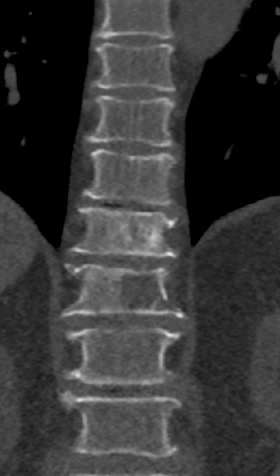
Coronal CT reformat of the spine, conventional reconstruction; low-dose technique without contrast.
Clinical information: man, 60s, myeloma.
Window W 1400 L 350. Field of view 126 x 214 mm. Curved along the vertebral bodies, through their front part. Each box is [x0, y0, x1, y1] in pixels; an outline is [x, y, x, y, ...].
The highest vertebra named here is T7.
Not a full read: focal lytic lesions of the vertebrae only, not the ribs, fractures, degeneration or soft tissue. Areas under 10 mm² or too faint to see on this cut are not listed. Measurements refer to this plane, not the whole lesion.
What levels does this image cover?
Levels shown: T7 to L3.
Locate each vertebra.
T7: [98, 0, 173, 38]; T8: [94, 44, 175, 90]; T9: [87, 95, 175, 145]; T10: [85, 149, 175, 205]; T11: [72, 208, 177, 256]; T12: [62, 264, 185, 317]; L1: [64, 328, 179, 385]; L2: [61, 392, 180, 457]; L3: [73, 474, 165, 475]
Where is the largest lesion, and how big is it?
- 19 x 15 mm osteolytic lesion, in 2 parts (size of the first), [119, 275, 157, 308] and [161, 300, 173, 307]; attenuation near 40 HU.